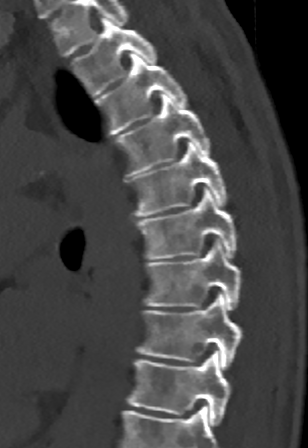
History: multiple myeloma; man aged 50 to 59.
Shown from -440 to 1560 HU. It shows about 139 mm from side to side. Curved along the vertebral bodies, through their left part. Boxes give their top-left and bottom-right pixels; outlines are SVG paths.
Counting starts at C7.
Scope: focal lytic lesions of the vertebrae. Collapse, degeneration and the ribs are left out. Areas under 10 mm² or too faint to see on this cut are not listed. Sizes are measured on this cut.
Spine CT, sagittal reformat, 40 keV virtual monoenergetic image; non-contrast, dual-layer spectral CT.
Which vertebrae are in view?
Vertebrae in view: C7 to T10.
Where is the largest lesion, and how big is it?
11 mm focal osteolytic lesion, at x1=151 y1=368 x2=174 y2=380.
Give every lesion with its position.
- 5 mm focal osteolytic lesion, at x1=136 y1=79 x2=146 y2=85.
- 6 mm focal osteolytic lesion, at x1=192 y1=343 x2=203 y2=352.
- 11 mm focal osteolytic lesion, at x1=151 y1=368 x2=174 y2=380.